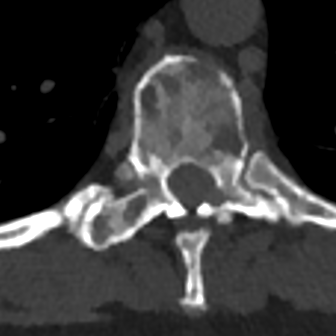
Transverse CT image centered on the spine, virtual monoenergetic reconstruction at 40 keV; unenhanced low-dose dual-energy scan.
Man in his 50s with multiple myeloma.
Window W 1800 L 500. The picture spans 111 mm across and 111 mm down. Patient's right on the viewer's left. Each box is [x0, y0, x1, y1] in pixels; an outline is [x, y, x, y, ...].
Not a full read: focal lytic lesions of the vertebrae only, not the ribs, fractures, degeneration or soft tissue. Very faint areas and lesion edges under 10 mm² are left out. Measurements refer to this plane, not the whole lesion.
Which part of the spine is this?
Thoracic spine.
The slice cuts parts of T10 and T11.
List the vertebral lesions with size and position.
Lytic lesion, 10 x 5 mm, seen as 2 separate areas, of which the first was measured, [141, 85, 157, 116] and [168, 127, 181, 146].
Lytic lesion, 10 x 6 mm, seen as 2 separate areas, of which the first was measured, [185, 62, 216, 81] and [162, 76, 178, 96].
Lytic lesion, 11 x 10 mm, at [212, 124, 243, 155].